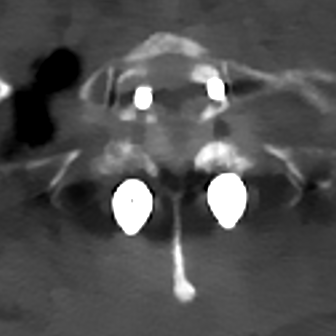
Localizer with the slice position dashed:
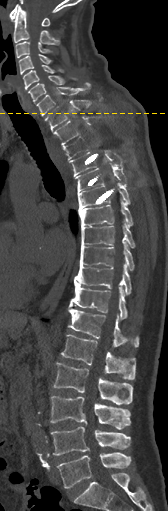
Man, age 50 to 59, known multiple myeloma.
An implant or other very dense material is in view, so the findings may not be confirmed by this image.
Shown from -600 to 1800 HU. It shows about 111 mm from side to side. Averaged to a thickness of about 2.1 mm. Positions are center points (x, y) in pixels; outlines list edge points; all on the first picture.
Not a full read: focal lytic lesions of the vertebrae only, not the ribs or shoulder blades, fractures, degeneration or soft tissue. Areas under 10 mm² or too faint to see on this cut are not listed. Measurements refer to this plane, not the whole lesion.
First image: transverse CT image centered on the spine, monoenergetic 40 keV image; unenhanced low-dose dual-energy scan.
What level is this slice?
The slice cuts parts of C7, T1 and T2.
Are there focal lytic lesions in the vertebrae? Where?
No focal lytic lesion is marked on this image.